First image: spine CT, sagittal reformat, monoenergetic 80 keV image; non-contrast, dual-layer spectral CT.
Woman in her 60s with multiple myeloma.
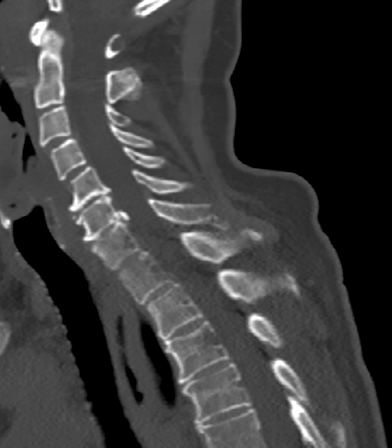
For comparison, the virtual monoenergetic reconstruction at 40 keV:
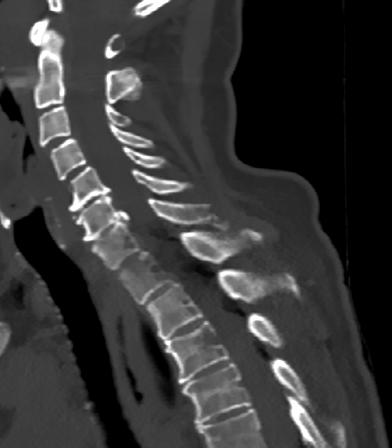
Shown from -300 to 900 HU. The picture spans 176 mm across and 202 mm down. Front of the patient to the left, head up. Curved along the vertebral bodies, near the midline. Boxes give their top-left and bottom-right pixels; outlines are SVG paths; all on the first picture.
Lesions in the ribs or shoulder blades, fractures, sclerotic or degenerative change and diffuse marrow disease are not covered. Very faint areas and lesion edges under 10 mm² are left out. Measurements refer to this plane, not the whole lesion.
The image shows C1 to T5.
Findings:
| Finding | Size | Location |
|---|---|---|
| lytic lesion | 10 x 8 mm | x1=195 y1=330 x2=217 y2=349 |